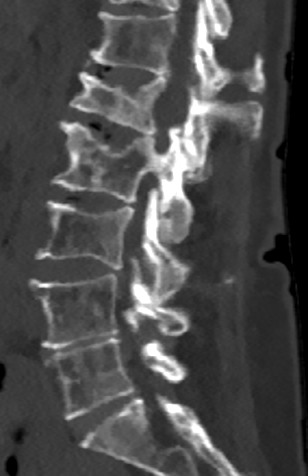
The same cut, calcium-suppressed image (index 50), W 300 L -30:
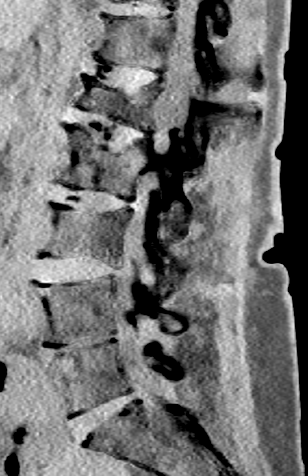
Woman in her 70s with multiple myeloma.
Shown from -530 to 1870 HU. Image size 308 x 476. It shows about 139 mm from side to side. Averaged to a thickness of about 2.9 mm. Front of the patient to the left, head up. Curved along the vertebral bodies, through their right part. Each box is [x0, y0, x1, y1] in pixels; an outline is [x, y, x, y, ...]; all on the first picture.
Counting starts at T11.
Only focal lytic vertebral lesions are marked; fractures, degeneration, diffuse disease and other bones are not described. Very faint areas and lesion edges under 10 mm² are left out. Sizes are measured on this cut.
Top picture: sagittal reconstruction of a spine CT, virtual monoenergetic reconstruction at 40 keV; low-dose, no contrast.
Vertebrae in view: T11 to L5.
Spine lesions on this image:
Lytic lesion, 16 x 8 mm, seen as 2 separate areas, of which the first was measured, [115, 23, 133, 57] and [140, 29, 148, 40]. 8 x 4 mm lytic lesion, at [133, 48, 147, 58]. Lytic lesion, 8 x 6 mm, at [100, 91, 114, 104]. Lytic lesion, 25 x 18 mm, seen as 2 separate areas, of which the first was measured, outline [96, 150, 99, 151, 100, 157, 105, 158, 105, 162, 113, 162, 123, 158, 135, 150, 142, 154, 145, 163, 138, 169, 135, 175, 127, 179, 127, 186, 124, 190, 121, 190, 117, 184, 113, 185, 110, 178, 102, 178, 108, 172, 108, 169, 105, 165, 100, 164, 100, 159, 91, 157, 91, 154] and [78, 165, 92, 185]. Lytic lesion, 20 x 15 mm, seen as 2 separate areas, of which the first was measured, outline [64, 214, 74, 216, 68, 222, 72, 224, 75, 221, 78, 221, 86, 226, 90, 234, 83, 232, 78, 239, 79, 242, 77, 246, 75, 246, 74, 239, 76, 235, 72, 230, 66, 237, 66, 242, 61, 249, 62, 253, 59, 254, 51, 250, 54, 246, 52, 240, 59, 228, 61, 216] and [95, 246, 103, 253]. 18 x 13 mm lytic lesion, seen as 3 separate areas, of which the first was measured, [50, 287, 79, 325], outline [103, 287, 107, 287, 112, 293, 110, 296, 110, 309, 107, 317, 104, 316, 105, 314, 100, 308, 100, 305, 93, 301, 89, 295, 92, 290, 101, 290] and [80, 308, 94, 329]. 11 x 8 mm lytic lesion, seen as 2 separate areas, of which the first was measured, [69, 382, 86, 404] and [60, 359, 79, 379]. Lytic lesion, 9 x 4 mm, at [85, 353, 93, 370]. 6 x 4 mm lytic lesion, at [104, 347, 112, 359].
Summary: nine lytic lesions. Largest: 25 x 18 mm.